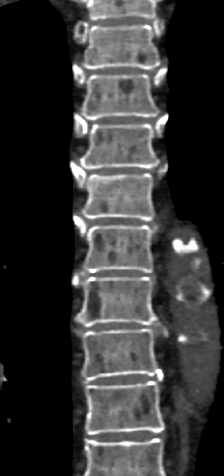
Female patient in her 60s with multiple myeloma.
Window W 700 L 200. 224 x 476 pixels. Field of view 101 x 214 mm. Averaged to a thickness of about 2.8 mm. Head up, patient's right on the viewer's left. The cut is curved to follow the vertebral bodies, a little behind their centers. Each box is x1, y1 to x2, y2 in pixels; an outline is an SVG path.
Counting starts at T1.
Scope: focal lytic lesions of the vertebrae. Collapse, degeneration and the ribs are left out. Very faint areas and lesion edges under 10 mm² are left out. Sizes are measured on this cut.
Coronal CT reformat of the spine, conventional image; unenhanced low-dose dual-energy scan.
The image shows T1 to T10.
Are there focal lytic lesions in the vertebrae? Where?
0.5 x 0.4 cm osteolytic lesion, at x1=137 y1=53 x2=146 y2=62. 0.8 x 0.7 cm osteolytic lesion, at x1=118 y1=79 x2=134 y2=93. Osteolytic lesion, 0.7 x 0.4 cm, at x1=95 y1=234 x2=103 y2=249. 0.5 x 0.3 cm osteolytic lesion, at x1=108 y1=251 x2=115 y2=262. Osteolytic lesion, 1.7 x 0.7 cm, outline M92 281H96L98 285L96 293L101 302L98 317L96 318H91L87 309L89 292L91 290L90 283Z. 0.9 x 0.4 cm osteolytic lesion, at x1=95 y1=353 x2=105 y2=371. Osteolytic lesion, 1.1 x 0.7 cm, at x1=133 y1=395 x2=149 y2=419.
Summary: seven osteolytic lesions. The largest measures 1.7 x 0.7 cm.